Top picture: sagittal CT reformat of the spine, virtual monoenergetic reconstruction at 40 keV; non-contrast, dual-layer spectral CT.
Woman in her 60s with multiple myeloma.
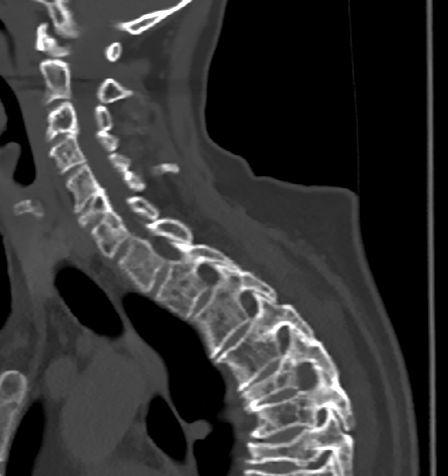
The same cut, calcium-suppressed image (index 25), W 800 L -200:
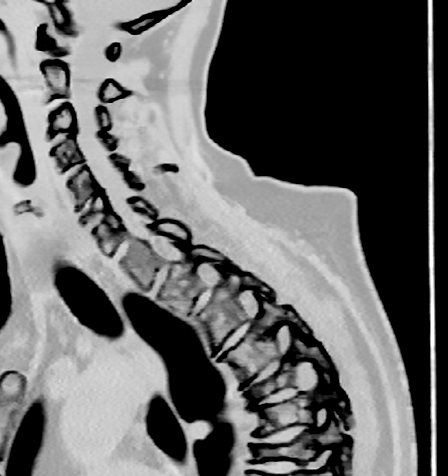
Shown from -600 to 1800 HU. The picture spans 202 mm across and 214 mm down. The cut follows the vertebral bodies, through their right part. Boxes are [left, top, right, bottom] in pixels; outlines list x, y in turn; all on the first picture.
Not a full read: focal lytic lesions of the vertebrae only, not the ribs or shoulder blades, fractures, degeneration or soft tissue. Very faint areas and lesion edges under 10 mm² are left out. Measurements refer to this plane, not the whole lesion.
The image shows C1 to T8.
Lesions:
[{"label": "lytic lesion", "size": "9 x 5 mm", "location": "[55, 113, 69, 128]"},
{"label": "lytic lesion", "size": "5 x 3 mm", "location": "seen as 2 separate areas, of which the first was measured, [98, 226, 105, 236] and [105, 244, 111, 252]"},
{"label": "lytic lesion", "size": "8 x 2 mm", "location": "[170, 301, 185, 309]"},
{"label": "lytic lesion", "size": "12 x 8 mm", "location": "[211, 313, 230, 339]"},
{"label": "lytic lesion", "size": "14 x 9 mm", "location": "outline [242, 343, 251, 347, 251, 351, 247, 356, 253, 363, 255, 368, 253, 371, 251, 371, 247, 365, 238, 362, 237, 358, 233, 355, 233, 352]"},
{"label": "lytic lesion", "size": "10 x 8 mm", "location": "[278, 406, 296, 424]"},
{"label": "lytic lesion", "size": "5 x 3 mm", "location": "[303, 450, 314, 456]"}]